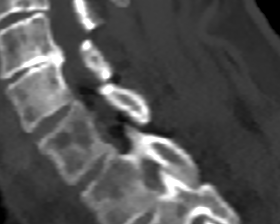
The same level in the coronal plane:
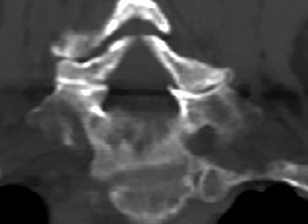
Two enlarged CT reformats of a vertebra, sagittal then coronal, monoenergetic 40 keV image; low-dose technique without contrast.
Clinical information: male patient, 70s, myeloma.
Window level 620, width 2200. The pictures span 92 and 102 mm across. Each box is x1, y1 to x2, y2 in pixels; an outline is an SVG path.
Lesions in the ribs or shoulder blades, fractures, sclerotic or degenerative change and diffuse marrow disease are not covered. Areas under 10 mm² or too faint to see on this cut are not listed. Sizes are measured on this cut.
Cervical and thoracic spine.
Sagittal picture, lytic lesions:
5 x 3 mm focal osteolytic lesion, at x1=23 y1=107 x2=34 y2=120.
13 x 10 mm focal osteolytic lesion, outline M75 120H82L88 130V138L91 140L89 149H85L75 141L63 148H57L53 140L60 133L70 134L74 130L73 121Z.
6 x 5 mm focal osteolytic lesion, at x1=65 y1=157 x2=82 y2=171.
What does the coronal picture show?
10 x 7 mm focal osteolytic lesion, in 2 parts (size of the first), x1=107 y1=128 x2=133 y2=152 and x1=135 y1=139 x2=143 y2=152.